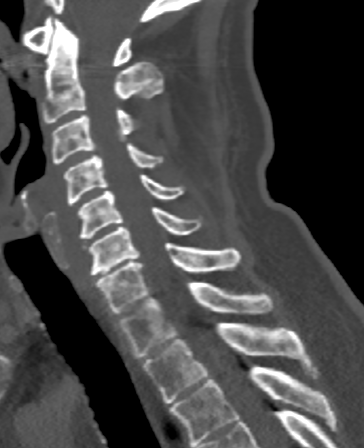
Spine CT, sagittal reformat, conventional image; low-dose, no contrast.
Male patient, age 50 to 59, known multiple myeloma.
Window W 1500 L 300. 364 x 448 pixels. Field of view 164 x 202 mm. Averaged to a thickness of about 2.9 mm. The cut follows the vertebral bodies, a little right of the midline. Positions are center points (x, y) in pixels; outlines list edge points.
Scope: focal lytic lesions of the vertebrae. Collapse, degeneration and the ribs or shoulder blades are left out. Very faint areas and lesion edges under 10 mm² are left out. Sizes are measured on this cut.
Levels shown: C1 to T4.
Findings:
6 mm osteolytic lesion, at center (59, 88).
9 mm osteolytic lesion, at center (121, 298).
14 mm osteolytic lesion, at center (139, 334).
16 mm osteolytic lesion, at center (166, 373).
20 mm osteolytic lesion, outline (192, 400) (218, 401) (213, 406) (212, 415) (216, 417) (215, 422) (210, 429) (203, 429) (202, 434) (198, 438) (195, 438) (196, 430) (193, 429) (193, 424) (198, 423) (200, 418) (205, 420) (208, 420) (209, 418) (206, 412) (197, 410) (195, 407) (191, 406) (190, 403).